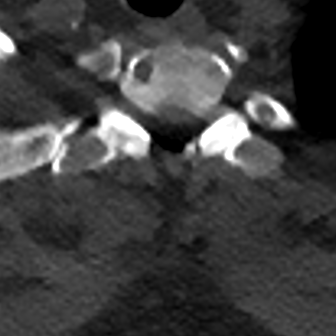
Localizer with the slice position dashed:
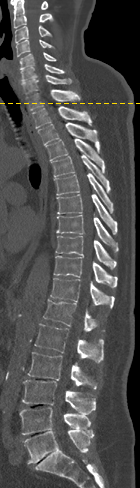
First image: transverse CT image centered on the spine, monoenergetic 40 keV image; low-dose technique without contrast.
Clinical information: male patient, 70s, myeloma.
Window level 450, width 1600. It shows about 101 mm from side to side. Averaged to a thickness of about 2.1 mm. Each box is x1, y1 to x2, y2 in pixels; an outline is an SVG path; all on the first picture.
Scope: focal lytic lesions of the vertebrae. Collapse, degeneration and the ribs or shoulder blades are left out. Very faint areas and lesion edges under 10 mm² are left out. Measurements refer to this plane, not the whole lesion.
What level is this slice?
Levels in the slice: T1 and T2.
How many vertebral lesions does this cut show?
One lytic lesion.
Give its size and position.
7 mm lytic lesion, at x1=134 y1=59 x2=152 y2=80.